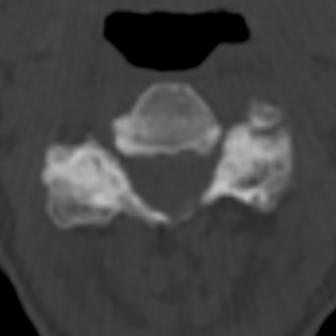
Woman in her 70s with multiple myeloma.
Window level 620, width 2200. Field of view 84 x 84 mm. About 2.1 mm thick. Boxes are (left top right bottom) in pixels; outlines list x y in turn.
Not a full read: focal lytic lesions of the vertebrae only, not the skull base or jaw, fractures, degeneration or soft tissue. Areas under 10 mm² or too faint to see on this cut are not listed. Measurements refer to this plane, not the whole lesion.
Axial CT of the spine, zoomed in, conventional image; low-dose, no contrast.
Cervical spine.
Lesions:
No lytic lesion is recorded on this cut.